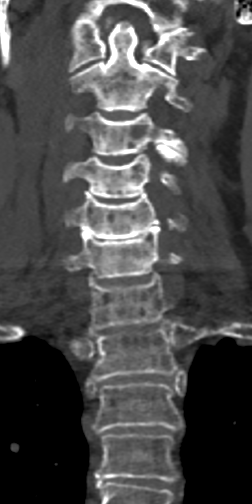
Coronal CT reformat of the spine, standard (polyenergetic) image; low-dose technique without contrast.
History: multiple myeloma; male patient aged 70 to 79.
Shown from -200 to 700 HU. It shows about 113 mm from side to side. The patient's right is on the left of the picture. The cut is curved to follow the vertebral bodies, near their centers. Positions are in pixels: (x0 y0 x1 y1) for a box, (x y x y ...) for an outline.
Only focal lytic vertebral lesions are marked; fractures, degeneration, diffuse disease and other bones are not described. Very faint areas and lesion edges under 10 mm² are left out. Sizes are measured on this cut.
Vertebrae in view: C1 to T4.
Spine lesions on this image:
| Finding | Size | Location |
|---|---|---|
| focal lytic lesion | 5 x 3 mm | (122 72 133 78) |
| focal lytic lesion | 8 x 6 mm | (130 125 146 137) |
| focal lytic lesion | 5 x 3 mm | (132 164 142 171) |
| focal lytic lesion | 8 x 3 mm | (122 249 139 255) |
| focal lytic lesion | 5 x 3 mm | (98 314 107 321) |
| focal lytic lesion | 5 x 4 mm | (102 294 111 303) |
| focal lytic lesion | 10 x 4 mm | seen as 2 separate areas, of which the first was measured, (141 285 157 300) and (154 298 161 308) |
| focal lytic lesion | 9 x 4 mm | (143 336 162 344) |
| focal lytic lesion | 9 x 4 mm | (157 349 169 367) |
| focal lytic lesion | 10 x 7 mm, mean about 50 HU | (150 439 166 458) |